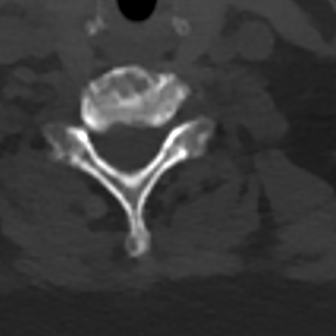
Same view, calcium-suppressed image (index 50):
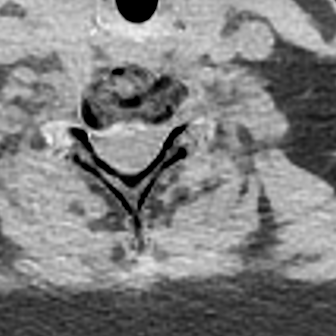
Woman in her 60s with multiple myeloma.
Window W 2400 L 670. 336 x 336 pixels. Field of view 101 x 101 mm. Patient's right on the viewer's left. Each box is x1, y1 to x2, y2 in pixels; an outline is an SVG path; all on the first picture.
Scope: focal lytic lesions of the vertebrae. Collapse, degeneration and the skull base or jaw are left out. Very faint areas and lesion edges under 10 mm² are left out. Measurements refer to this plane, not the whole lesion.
First image: axial CT slice, enlarged on the vertebra, virtual monoenergetic reconstruction at 40 keV; low-dose technique without contrast.
The slice lies in the cervical spine.
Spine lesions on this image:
Focal osteolytic lesion, 0.4 x 0.3 cm, at x1=135 y1=80 x2=146 y2=91.
Total: one focal osteolytic lesion.